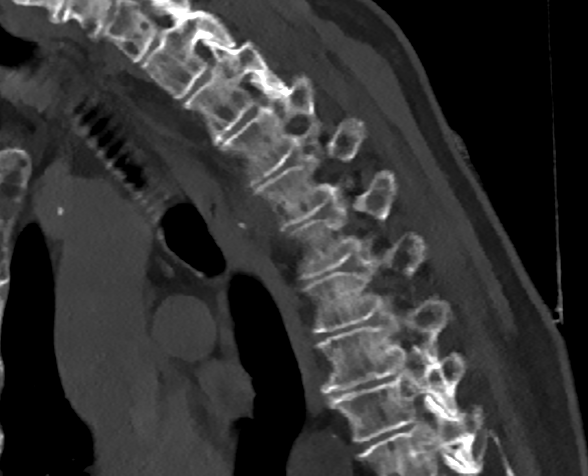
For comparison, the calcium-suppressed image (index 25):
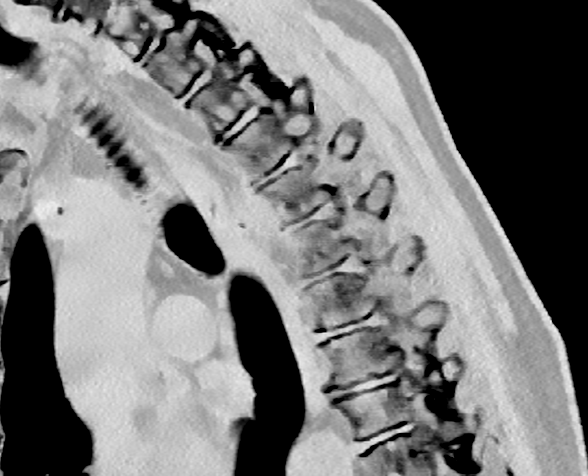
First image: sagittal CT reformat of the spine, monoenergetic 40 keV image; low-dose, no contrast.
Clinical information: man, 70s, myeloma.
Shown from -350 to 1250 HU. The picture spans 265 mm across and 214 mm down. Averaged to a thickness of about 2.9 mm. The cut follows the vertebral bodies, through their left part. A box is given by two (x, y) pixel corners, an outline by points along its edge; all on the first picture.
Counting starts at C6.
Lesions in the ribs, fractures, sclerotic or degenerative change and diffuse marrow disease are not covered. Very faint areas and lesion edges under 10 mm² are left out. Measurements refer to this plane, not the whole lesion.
Vertebrae in view: C6 to T11.
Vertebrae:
C6: (14, 0)-(63, 21); C7: (62, 0)-(110, 38); T1: (104, 0)-(189, 61); T2: (142, 8)-(235, 98); T3: (186, 41)-(282, 141); T4: (223, 76)-(313, 180); T5: (256, 120)-(363, 222); T6: (296, 171)-(396, 276); T7: (307, 233)-(425, 331); T8: (318, 299)-(448, 390); T9: (329, 349)-(465, 441); T10: (361, 397)-(497, 475); T11: (444, 444)-(512, 475)
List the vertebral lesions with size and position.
Focal osteolytic lesion, 0.7 x 0.5 cm, at (84, 18)-(95, 32). Focal osteolytic lesion, 0.7 x 0.5 cm, at (123, 41)-(137, 54). 0.7 x 0.4 cm focal osteolytic lesion, at (170, 33)-(180, 46). 0.6 x 0.5 cm focal osteolytic lesion, at (179, 70)-(189, 82). Focal osteolytic lesion, 1.0 x 0.6 cm, seen as 2 separate areas, of which the first was measured, (214, 105)-(234, 120) and (231, 92)-(243, 106). 0.8 x 0.6 cm focal osteolytic lesion, at (396, 252)-(408, 268). Focal osteolytic lesion, 0.5 x 0.2 cm, at (420, 313)-(430, 318). 0.6 x 0.4 cm focal osteolytic lesion, at (401, 384)-(410, 394). Focal osteolytic lesion, partly visible, at (479, 456)-(506, 475).
Total: nine focal osteolytic lesions.